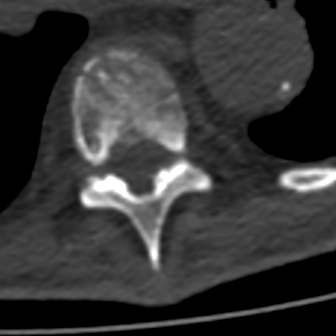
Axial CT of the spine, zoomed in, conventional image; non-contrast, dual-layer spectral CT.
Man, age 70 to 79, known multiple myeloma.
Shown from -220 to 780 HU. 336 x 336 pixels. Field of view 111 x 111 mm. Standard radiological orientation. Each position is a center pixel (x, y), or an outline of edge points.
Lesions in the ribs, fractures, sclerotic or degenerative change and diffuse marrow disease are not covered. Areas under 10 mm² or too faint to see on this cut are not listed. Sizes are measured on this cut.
Region: thoracic spine.
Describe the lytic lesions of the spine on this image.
Focal lytic lesion, 12 x 4 mm, outline (90, 69) (95, 72) (98, 83) (104, 87) (106, 96) (90, 89) (89, 82) (81, 73). Focal lytic lesion, 12 x 6 mm, at center (89, 126); about 90 HU inside.
Summary: two focal lytic lesions.